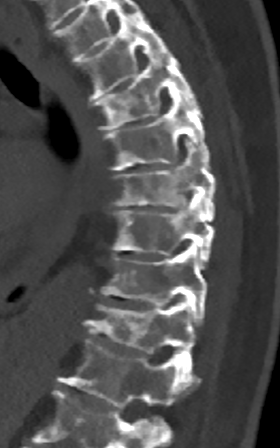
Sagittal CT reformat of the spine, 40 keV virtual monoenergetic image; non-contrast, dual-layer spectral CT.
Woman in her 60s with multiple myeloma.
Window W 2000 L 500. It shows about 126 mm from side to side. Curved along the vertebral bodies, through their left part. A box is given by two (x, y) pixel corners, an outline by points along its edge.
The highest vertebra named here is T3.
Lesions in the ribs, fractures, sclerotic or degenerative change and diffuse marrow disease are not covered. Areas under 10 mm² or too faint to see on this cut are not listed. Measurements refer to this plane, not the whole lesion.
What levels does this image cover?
The image shows T3 to L1.
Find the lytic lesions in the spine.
- Lytic lesion, partly visible, at (49, 0)-(69, 11).
- Lytic lesion, 10 mm, at (75, 26)-(92, 45).
- Lytic lesion, 10 mm, at (129, 93)-(148, 113).
- Lytic lesion, 9 mm, at (141, 133)-(157, 149).
- Lytic lesion, 5 mm, at (129, 176)-(138, 182).
- Lytic lesion, 14 mm, at (129, 217)-(148, 246).
- Lytic lesion, 14 mm, at (154, 221)-(177, 249).
- Lytic lesion, 12 mm, at (147, 265)-(170, 287).
- Lytic lesion, 18 mm, seen as 2 separate areas, of which the first was measured, outline (158, 317) (169, 322) (176, 330) (172, 335) (165, 334) (162, 339) (153, 344) (153, 347) (144, 348) (138, 341) (147, 333) (152, 321) and (116, 328)-(129, 334).
- Lytic lesion, 21 mm, at (119, 363)-(163, 395).